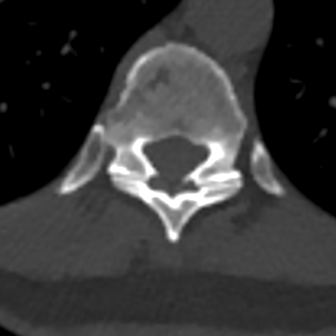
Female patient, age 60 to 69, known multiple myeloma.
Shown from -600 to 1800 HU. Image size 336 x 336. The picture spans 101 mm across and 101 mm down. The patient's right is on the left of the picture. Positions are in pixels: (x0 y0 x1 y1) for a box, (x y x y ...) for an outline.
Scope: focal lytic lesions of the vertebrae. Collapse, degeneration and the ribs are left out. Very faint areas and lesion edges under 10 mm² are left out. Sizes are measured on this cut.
Axial CT of the spine, zoomed in, monoenergetic 40 keV image; low-dose, no contrast.
Region: thoracic spine.
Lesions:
- Lytic lesion, 8 x 5 mm, at (146 67 168 89).